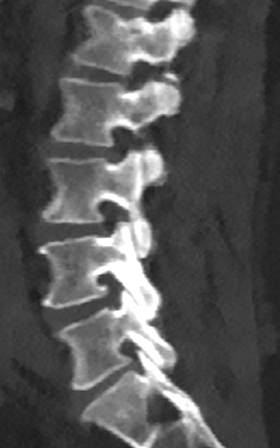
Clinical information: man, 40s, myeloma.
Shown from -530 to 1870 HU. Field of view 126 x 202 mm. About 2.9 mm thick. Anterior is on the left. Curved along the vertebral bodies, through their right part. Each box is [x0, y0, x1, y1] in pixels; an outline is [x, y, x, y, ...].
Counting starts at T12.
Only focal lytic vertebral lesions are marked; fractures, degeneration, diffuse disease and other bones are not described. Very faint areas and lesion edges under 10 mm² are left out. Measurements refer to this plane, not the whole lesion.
Sagittal reconstruction of a spine CT, 40 keV virtual monoenergetic image; low-dose, no contrast.
The image shows T12 to L5.
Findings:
No focal lytic lesion is marked on this image.